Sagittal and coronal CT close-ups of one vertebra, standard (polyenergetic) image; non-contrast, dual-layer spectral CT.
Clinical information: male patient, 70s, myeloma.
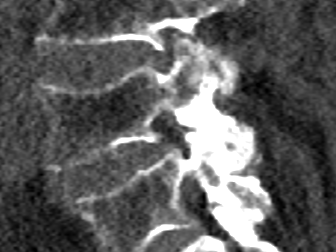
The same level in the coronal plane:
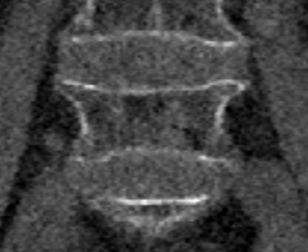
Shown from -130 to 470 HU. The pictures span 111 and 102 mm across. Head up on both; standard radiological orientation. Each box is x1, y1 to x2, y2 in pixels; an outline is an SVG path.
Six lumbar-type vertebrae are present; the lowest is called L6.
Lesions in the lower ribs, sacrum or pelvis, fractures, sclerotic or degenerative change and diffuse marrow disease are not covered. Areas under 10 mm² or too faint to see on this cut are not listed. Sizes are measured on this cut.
Region: lumbar spine.
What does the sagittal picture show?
[{"label": "lytic lesion", "size": "partly shown", "location": "x1=56 y1=0 x2=137 y2=34"},
{"label": "lytic lesion", "size": "35 by 16 mm", "location": "outline M138 76L149 77L157 83L155 98L140 106L143 113L130 126L121 131L105 132L97 127L81 138L67 137V128L61 124L62 111L72 107L63 103L67 97L73 103L88 96L98 99Z"}]
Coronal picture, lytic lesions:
[{"label": "lytic lesion", "size": "partly shown", "location": "in 2 parts, x1=93 y1=0 x2=151 y2=31 and x1=158 y1=0 x2=212 y2=25"},
{"label": "lytic lesion", "size": "26 by 16 mm", "location": "outline M127 96L137 98L159 96L163 108L160 114L153 116L151 120L139 122L134 119L131 128L136 136L132 144L112 145L105 141L87 115L94 99H104L107 119L119 129L128 122Z"}]
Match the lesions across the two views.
The lesion at x1=61 y1=76 x2=157 y2=138 (sagittal) is the one at x1=87 y1=96 x2=163 y2=145 (coronal): 32 mm front to back, 25 mm side to side, 21 mm tall.